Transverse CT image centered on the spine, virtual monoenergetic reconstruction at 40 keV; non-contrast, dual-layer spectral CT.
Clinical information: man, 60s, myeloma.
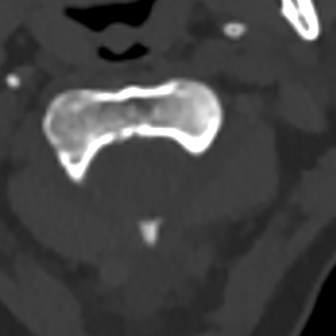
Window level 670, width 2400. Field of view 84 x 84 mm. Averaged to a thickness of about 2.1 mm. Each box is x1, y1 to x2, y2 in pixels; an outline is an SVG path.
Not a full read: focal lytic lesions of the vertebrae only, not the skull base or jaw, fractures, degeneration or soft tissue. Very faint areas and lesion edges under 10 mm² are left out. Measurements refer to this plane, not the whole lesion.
The slice passes through C2.
Vertebra: x1=43 y1=78 x2=220 y2=243.
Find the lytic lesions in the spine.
Lytic lesion, 0.6 x 0.3 cm, at x1=126 y1=97 x2=150 y2=112.
In all, one lytic lesion on this image.